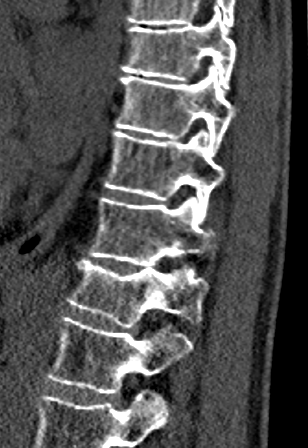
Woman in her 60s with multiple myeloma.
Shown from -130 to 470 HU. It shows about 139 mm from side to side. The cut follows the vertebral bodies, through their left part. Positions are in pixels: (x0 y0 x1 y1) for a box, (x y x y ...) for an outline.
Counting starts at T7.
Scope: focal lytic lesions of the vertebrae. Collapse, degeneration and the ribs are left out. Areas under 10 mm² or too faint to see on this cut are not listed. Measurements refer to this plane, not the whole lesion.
Sagittal reconstruction of a spine CT, conventional image; non-contrast, dual-layer spectral CT.
The image shows T7 to L2.
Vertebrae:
T7: (130 0 233 26); T8: (123 6 235 88); T9: (117 67 232 154); T10: (106 132 222 219); T11: (91 199 213 264); T12: (69 260 206 327); L1: (49 319 191 393); L2: (34 391 167 447)
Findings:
[{"label": "osteolytic lesion", "size": "6 mm", "location": "(131 144 138 156)"},
{"label": "osteolytic lesion", "size": "4 mm", "location": "(164 159 171 168)"},
{"label": "osteolytic lesion", "size": "7 mm", "location": "(179 293 193 303)"},
{"label": "osteolytic lesion", "size": "19 mm", "location": "(68 335 84 375)", "density": "mean about -30 HU"}]